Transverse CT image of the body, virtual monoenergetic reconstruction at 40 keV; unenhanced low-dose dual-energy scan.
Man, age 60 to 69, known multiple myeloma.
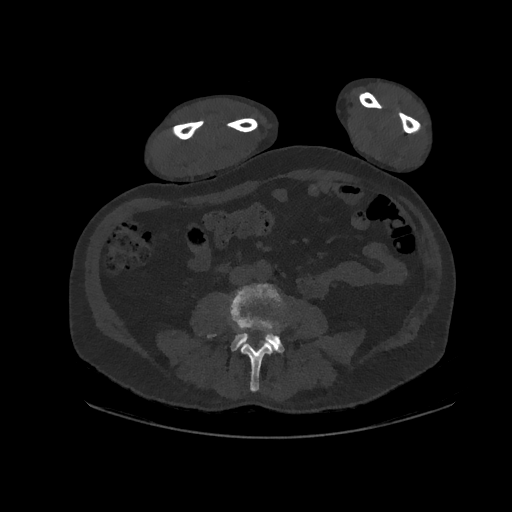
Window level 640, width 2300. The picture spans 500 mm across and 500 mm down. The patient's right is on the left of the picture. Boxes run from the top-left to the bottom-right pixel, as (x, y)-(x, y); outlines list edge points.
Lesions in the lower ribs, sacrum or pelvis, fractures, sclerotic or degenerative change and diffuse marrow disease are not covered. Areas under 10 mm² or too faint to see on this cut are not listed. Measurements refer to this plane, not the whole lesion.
Region: lumbar spine.
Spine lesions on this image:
No lytic lesion is recorded on this cut.